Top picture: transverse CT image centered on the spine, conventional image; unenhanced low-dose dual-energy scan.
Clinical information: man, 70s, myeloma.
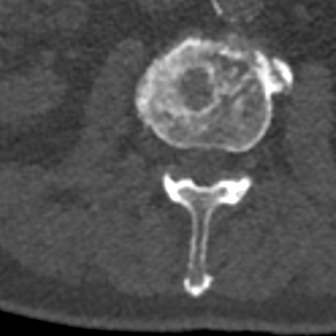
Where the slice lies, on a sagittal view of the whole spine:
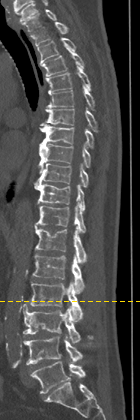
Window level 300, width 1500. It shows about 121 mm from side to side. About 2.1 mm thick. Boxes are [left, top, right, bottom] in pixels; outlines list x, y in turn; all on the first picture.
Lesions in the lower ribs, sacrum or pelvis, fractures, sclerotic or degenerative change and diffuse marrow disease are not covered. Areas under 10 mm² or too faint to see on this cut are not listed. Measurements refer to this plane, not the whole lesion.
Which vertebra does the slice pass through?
Level: L2.
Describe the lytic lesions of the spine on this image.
No lytic lesion was outlined on this cut.